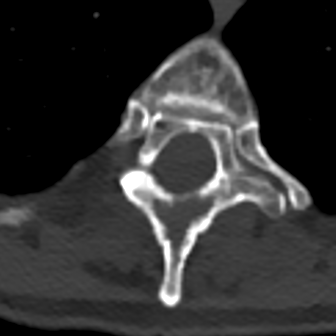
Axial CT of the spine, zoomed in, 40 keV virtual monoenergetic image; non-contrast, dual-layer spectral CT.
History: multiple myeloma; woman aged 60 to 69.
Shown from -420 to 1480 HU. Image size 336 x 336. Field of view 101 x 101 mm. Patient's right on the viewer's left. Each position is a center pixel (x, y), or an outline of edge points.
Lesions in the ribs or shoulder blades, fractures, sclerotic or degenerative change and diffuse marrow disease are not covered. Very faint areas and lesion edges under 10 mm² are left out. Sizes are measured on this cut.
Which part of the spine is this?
Region: thoracic spine.
Levels in the slice: T2 and T3.
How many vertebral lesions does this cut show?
Two focal osteolytic lesions.
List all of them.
Focal osteolytic lesion, 0.7 x 0.5 cm, at center (207, 59).
Focal osteolytic lesion, 1.8 x 1.4 cm, outline (187, 199) (198, 199) (202, 202) (209, 199) (210, 205) (204, 214) (188, 222) (176, 247) (168, 237) (167, 228) (156, 211) (156, 203) (173, 207).